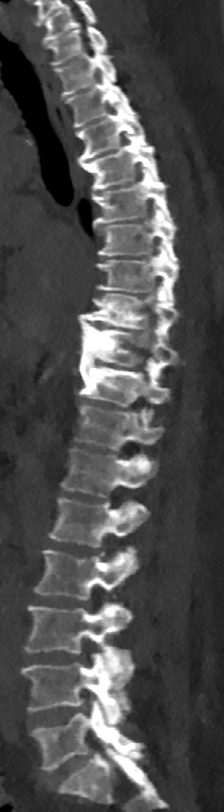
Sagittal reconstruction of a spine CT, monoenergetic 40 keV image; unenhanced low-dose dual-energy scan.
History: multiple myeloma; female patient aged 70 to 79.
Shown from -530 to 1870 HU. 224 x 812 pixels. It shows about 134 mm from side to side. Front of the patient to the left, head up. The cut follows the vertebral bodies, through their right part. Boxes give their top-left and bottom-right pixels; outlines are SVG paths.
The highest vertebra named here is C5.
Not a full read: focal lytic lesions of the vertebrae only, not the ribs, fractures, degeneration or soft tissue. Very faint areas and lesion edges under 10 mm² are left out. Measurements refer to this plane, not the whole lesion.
Levels shown: C5 to L5.
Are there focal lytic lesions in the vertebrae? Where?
- 9 mm focal lytic lesion, at x1=54 y1=16 x2=62 y2=30.
- 8 mm focal lytic lesion, at x1=90 y1=95 x2=99 y2=107.
- 11 mm focal lytic lesion, at x1=89 y1=126 x2=105 y2=140.
- 9 mm focal lytic lesion, at x1=111 y1=198 x2=124 y2=208.
- 5 mm focal lytic lesion, at x1=134 y1=234 x2=141 y2=241.
- 8 mm focal lytic lesion, at x1=105 y1=422 x2=116 y2=430.
- 14 mm focal lytic lesion, at x1=66 y1=614 x2=87 y2=634.
- 10 mm focal lytic lesion, at x1=59 y1=731 x2=66 y2=746.